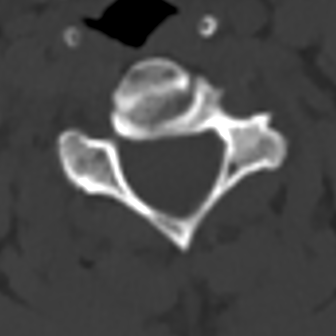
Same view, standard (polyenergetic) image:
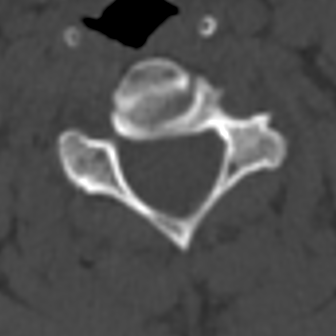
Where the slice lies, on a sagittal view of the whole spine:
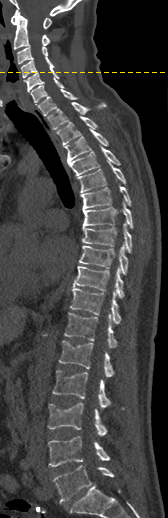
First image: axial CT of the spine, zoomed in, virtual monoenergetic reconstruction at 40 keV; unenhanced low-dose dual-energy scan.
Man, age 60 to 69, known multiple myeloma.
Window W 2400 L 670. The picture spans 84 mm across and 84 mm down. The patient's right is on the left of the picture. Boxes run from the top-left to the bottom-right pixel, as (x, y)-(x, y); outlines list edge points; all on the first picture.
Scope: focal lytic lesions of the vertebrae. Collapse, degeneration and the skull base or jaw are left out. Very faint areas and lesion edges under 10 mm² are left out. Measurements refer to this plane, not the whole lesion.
Levels in the slice: C4 and C5.
Lesions:
No lytic lesion is recorded on this cut.